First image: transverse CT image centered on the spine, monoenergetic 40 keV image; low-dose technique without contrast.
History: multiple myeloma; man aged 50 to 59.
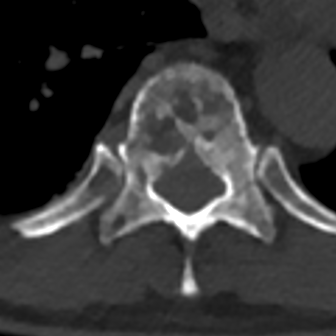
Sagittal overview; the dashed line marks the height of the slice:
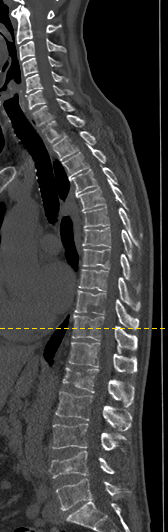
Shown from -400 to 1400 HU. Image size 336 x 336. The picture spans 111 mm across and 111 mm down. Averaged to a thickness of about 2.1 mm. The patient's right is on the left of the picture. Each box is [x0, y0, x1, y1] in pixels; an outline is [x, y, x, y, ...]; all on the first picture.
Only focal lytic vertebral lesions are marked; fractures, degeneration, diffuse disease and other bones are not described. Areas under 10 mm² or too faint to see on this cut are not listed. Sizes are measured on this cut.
Levels in the slice: T10 and T11.
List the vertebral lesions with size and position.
4 x 3 mm focal lytic lesion, at [136, 168, 146, 180]. Focal lytic lesion, 24 x 16 mm, outline [177, 86, 188, 93, 197, 114, 193, 123, 184, 121, 177, 114, 174, 116, 174, 126, 183, 136, 185, 146, 165, 155, 147, 150, 142, 143, 151, 142, 153, 139, 148, 133, 142, 132, 142, 120, 152, 113, 160, 120, 170, 117, 173, 106, 178, 103, 175, 95]. Focal lytic lesion, 10 x 7 mm, outline [210, 92, 224, 95, 225, 99, 233, 104, 233, 108, 219, 110, 215, 113, 204, 113, 203, 99, 207, 99].
Summary: three focal lytic lesions. The largest measures 24 x 16 mm.